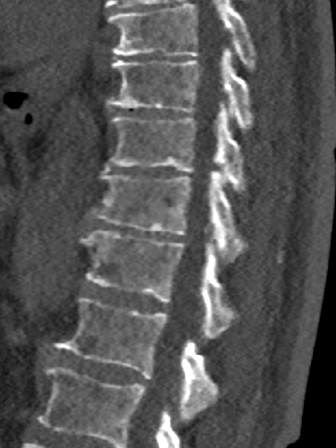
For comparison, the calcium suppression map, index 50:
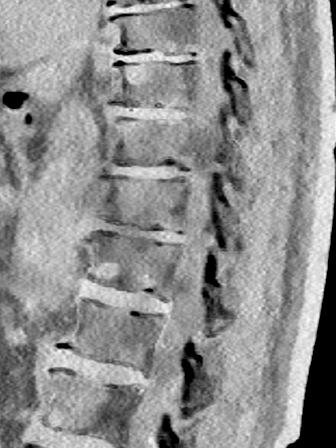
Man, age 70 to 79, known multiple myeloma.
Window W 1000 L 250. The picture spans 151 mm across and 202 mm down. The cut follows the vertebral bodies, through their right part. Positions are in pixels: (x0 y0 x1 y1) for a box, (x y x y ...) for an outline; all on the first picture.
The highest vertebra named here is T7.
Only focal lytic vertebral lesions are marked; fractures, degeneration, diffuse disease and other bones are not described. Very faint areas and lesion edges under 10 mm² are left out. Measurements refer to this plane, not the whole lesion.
Top picture: sagittal reconstruction of a spine CT, standard (polyenergetic) image; low-dose, no contrast.
The image shows T7 to L2.
Vertebrae:
T7: (107 0 180 6)
T8: (109 0 254 68)
T9: (108 50 252 129)
T10: (110 108 243 191)
T11: (92 171 243 261)
T12: (81 230 234 338)
L1: (61 298 217 419)
L2: (38 343 180 447)
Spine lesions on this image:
- Lytic lesion, 6 x 3 mm, seen as 2 separate areas, of which the first was measured, (140 16 147 26) and (140 28 147 37).
- Lytic lesion, 5 x 4 mm, at (168 41 176 51).
- Lytic lesion, 9 x 8 mm, at (127 66 143 83); about 60 HU inside.
- Lytic lesion, 5 x 3 mm, at (164 97 174 104).
- Lytic lesion, 5 x 4 mm, at (172 67 181 77).
- Lytic lesion, 9 x 6 mm, at (99 263 117 276); about 40 HU inside.